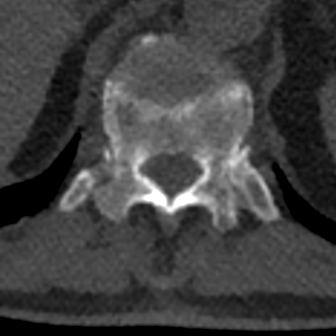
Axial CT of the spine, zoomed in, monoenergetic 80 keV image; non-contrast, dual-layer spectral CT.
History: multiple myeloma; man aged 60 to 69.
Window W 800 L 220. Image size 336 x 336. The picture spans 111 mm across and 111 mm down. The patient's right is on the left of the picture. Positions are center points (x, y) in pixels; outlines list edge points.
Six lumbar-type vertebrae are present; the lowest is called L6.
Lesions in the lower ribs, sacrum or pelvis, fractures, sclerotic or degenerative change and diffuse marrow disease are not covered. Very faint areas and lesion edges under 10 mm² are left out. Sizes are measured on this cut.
Thoracic spine.
This is T12.
Lesions:
8 x 6 mm osteolytic lesion, at center (125, 114).
Total: one osteolytic lesion.